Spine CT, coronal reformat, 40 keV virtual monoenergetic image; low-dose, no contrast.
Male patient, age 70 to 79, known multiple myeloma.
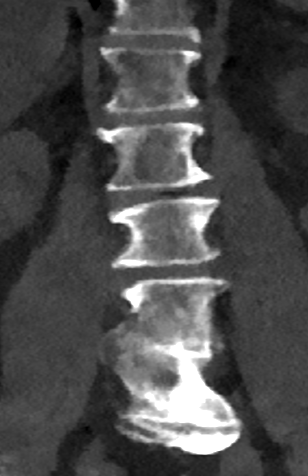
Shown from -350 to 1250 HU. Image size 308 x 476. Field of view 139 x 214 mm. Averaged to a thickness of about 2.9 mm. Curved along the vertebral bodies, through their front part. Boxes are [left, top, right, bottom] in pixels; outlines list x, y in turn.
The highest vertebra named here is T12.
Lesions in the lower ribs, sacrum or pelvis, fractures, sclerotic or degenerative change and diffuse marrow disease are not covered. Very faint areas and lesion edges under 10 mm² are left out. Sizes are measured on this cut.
Vertebrae in view: T12 to L5.
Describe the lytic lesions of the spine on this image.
Lytic lesion, 1.1 x 0.8 cm, at [118, 51, 141, 71].
Lytic lesion, 0.5 x 0.4 cm, at [138, 170, 148, 178].
Lytic lesion, 0.7 x 0.4 cm, at [130, 313, 139, 326].
Lytic lesion, 1.1 x 0.6 cm, at [170, 287, 187, 307].
Lytic lesion, 1.2 x 0.8 cm, at [153, 371, 178, 387].